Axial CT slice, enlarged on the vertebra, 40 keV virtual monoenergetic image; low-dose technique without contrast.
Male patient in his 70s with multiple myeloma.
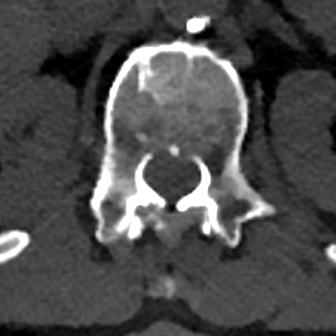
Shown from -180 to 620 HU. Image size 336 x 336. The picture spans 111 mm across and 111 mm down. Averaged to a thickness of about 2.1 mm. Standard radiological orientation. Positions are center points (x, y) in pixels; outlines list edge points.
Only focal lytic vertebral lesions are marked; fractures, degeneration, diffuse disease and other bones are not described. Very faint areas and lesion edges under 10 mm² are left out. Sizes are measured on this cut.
Lumbar spine.
The slice passes through L1.
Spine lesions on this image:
9 by 6 mm focal lytic lesion, at center (214, 161).
Total: one focal lytic lesion.